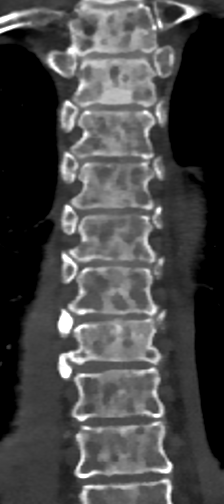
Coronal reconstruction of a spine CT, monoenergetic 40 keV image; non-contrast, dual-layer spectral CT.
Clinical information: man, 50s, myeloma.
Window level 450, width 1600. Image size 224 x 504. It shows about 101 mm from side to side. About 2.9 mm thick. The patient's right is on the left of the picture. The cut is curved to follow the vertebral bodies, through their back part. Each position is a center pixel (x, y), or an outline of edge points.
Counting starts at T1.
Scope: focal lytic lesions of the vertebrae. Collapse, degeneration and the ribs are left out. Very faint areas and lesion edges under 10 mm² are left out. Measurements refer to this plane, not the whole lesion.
The image shows T1 to T10.
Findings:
Osteolytic lesion, 6 x 4 mm, at center (86, 44).
Osteolytic lesion, 8 x 5 mm, at center (88, 27).
Osteolytic lesion, 7 x 4 mm, at center (124, 40).
Osteolytic lesion, 7 x 5 mm, seen as 2 separate areas, of which the first was measured, center (143, 22) and center (129, 26).
Osteolytic lesion, 8 x 3 mm, seen as 2 separate areas, of which the first was measured, center (113, 75) and center (87, 71).
Osteolytic lesion, 18 x 9 mm, seen as 2 separate areas, of which the first was measured, outline (100, 117) (104, 119) (105, 126) (109, 129) (109, 133) (101, 135) (102, 146) (93, 148) (89, 152) (80, 151) (81, 146) (92, 146) (87, 143) (87, 140) (91, 136) (91, 128) (96, 125) (95, 122) and center (135, 136).
Osteolytic lesion, 8 x 6 mm, seen as 3 separate areas, of which the first was measured, center (103, 174), center (141, 197) and center (135, 176).
Osteolytic lesion, 16 x 8 mm, seen as 4 separate areas, of which the first was measured, outline (115, 220) (121, 220) (123, 223) (122, 226) (113, 227) (111, 229) (112, 233) (106, 240) (100, 240) (97, 234) (89, 234) (92, 230) (89, 225) (95, 225) (100, 228) (102, 224), center (133, 228), center (139, 249) and center (113, 252).
Osteolytic lesion, 18 x 11 mm, at center (92, 291).
Osteolytic lesion, 16 x 8 mm, seen as 2 separate areas, of which the first was measured, center (138, 291) and center (119, 301).
Osteolytic lesion, 6 x 4 mm, at center (97, 347).
Osteolytic lesion, 5 x 3 mm, seen as 2 separate areas, of which the first was measured, center (127, 342) and center (126, 331).
Osteolytic lesion, 10 x 6 mm, seen as 4 separate areas, of which the first was measured, center (90, 388), center (109, 392), center (151, 405) and center (88, 407).
Osteolytic lesion, 5 x 3 mm, at center (130, 406).
Osteolytic lesion, 15 x 11 mm, seen as 3 separate areas, of which the first was measured, center (93, 457), center (118, 444) and center (154, 461).
Osteolytic lesion, partly visible, seen as 2 separate areas, center (150, 494) and center (109, 495).